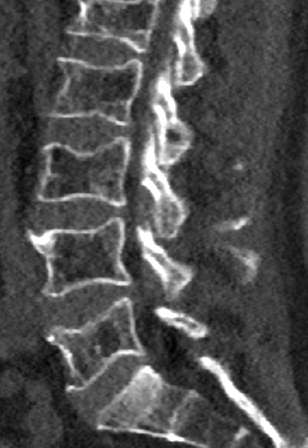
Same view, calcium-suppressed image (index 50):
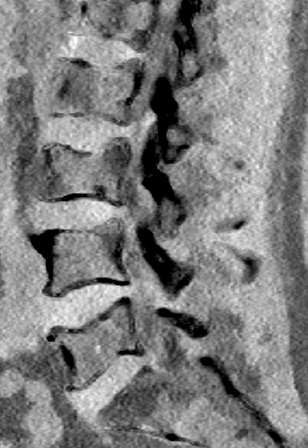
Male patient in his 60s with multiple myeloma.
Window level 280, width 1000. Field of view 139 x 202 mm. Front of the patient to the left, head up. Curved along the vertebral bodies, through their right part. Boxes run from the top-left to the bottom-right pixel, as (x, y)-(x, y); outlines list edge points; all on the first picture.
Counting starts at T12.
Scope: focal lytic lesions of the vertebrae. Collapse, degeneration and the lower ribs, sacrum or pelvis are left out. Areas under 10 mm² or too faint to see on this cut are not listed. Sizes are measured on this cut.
First image: sagittal CT reformat of the spine, standard (polyenergetic) image; unenhanced low-dose dual-energy scan.
Vertebrae in view: T12 to L5.
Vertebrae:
T12: (192, 0)-(217, 19)
L1: (68, 0)-(206, 87)
L2: (51, 57)-(191, 168)
L3: (38, 130)-(246, 237)
L4: (29, 218)-(258, 298)
L5: (47, 298)-(208, 389)
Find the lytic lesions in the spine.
1.2 x 0.7 cm focal lytic lesion, at (88, 3)-(104, 29). 1.4 x 1.2 cm focal lytic lesion, at (122, 1)-(149, 28). 2.3 x 1.4 cm focal lytic lesion, at (82, 70)-(132, 101). Focal lytic lesion, 2.7 x 2.1 cm, outline (55, 148) (74, 155) (79, 161) (89, 158) (101, 160) (103, 156) (106, 156) (108, 161) (100, 172) (94, 172) (93, 169) (88, 172) (88, 192) (59, 194) (61, 175) (53, 168) (55, 162) (53, 150). Focal lytic lesion, 3.1 x 2.1 cm, outline (63, 234) (71, 235) (77, 242) (94, 236) (101, 238) (106, 258) (115, 274) (67, 281) (54, 266) (55, 261) (61, 256) (55, 246) (57, 238). Focal lytic lesion, 1.7 x 1.2 cm, seen as 3 separate areas, of which the first was measured, outline (107, 320) (110, 320) (117, 329) (127, 330) (127, 332) (121, 331) (119, 333) (119, 346) (105, 356) (102, 354) (103, 351) (100, 344) (93, 337) (98, 331) (101, 323), (73, 350)-(86, 372) and (127, 337)-(132, 347).
Total: six focal lytic lesions. Largest: 3.1 x 2.1 cm.